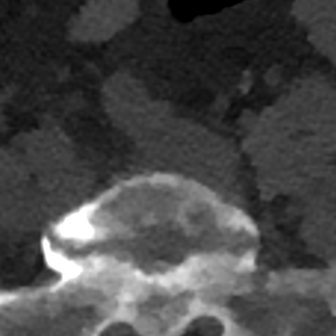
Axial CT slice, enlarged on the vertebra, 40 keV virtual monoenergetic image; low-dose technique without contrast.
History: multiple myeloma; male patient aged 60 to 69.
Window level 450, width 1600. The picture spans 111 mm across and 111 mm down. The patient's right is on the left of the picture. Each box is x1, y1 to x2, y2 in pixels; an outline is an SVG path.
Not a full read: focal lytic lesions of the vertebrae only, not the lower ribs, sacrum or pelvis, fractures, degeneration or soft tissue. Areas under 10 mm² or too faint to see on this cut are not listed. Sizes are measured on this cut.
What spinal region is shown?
Lumbar spine.
Vertebra: x1=50 y1=174 x2=256 y2=241.
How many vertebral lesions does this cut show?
No focal lytic lesion is marked on this image.